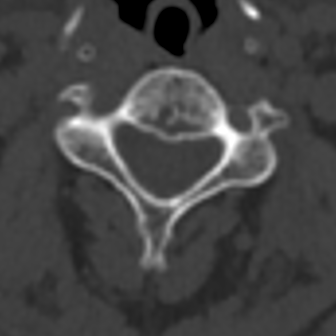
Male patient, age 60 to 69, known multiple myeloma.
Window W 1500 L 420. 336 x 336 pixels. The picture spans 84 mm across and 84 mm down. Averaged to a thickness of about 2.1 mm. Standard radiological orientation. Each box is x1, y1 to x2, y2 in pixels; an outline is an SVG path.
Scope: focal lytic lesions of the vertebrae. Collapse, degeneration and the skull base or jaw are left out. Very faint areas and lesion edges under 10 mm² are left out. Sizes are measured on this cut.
Axial CT slice, enlarged on the vertebra, standard (polyenergetic) image; low-dose technique without contrast.
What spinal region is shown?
Region: cervical spine.
Vertebra: x1=54 y1=66 x2=286 y2=268.
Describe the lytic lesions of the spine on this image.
- Focal osteolytic lesion, 11 mm, outline M164 106L169 111L166 118L168 124L183 121L195 125L196 130L171 134L156 127L159 110Z.